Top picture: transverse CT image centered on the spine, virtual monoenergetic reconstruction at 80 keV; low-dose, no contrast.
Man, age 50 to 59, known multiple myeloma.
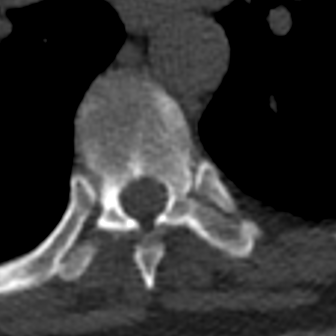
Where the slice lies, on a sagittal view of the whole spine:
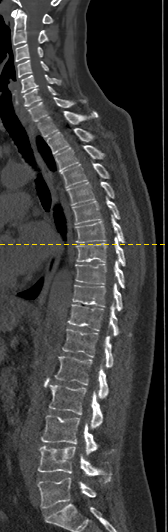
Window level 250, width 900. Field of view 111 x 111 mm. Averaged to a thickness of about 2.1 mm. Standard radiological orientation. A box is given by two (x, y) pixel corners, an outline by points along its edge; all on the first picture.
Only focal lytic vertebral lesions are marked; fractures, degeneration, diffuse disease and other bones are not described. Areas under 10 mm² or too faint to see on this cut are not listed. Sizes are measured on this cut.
Levels in the slice: T7 and T8.
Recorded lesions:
No lytic lesion was outlined on this cut.